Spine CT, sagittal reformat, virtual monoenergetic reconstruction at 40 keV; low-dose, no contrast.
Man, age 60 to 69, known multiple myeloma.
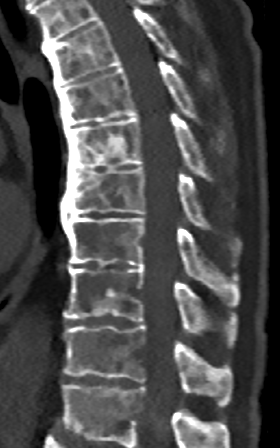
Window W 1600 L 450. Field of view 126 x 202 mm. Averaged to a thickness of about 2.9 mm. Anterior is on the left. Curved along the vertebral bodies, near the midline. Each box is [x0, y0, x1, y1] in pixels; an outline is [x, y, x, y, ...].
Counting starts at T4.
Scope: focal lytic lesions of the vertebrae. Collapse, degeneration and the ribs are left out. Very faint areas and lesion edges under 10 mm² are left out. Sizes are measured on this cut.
Levels shown: T4 to T12.
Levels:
T4: [30, 0, 157, 47]
T5: [43, 9, 209, 87]
T6: [56, 62, 196, 127]
T7: [65, 115, 206, 175]
T8: [62, 168, 239, 250]
T9: [60, 208, 239, 305]
T10: [65, 267, 237, 345]
T11: [64, 326, 233, 405]
T12: [62, 385, 228, 447]
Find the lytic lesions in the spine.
Focal lytic lesion, 4 x 3 mm, at [49, 26, 56, 34].
Focal lytic lesion, 6 x 3 mm, at [62, 8, 70, 20].
Focal lytic lesion, 7 x 5 mm, at [76, 6, 89, 18].
Focal lytic lesion, 13 x 7 mm, seen as 2 separate areas, of which the first was measured, [75, 89, 90, 116] and [95, 104, 106, 115].
Focal lytic lesion, 5 x 3 mm, at [114, 77, 122, 84].
Focal lytic lesion, 10 x 6 mm, at [86, 130, 106, 145].
Focal lytic lesion, 11 x 3 mm, at [123, 129, 131, 152].
Focal lytic lesion, 8 x 4 mm, seen as 2 separate areas, of which the first was measured, [127, 177, 135, 194] and [112, 197, 122, 206].
Focal lytic lesion, 26 x 16 mm, outline [112, 222, 119, 222, 122, 226, 125, 223, 129, 225, 128, 229, 119, 233, 113, 240, 115, 246, 124, 247, 124, 256, 117, 257, 113, 252, 87, 252, 86, 247, 78, 241, 75, 232, 78, 223, 96, 223, 104, 226].
Focal lytic lesion, 23 x 16 mm, outline [108, 271, 113, 276, 115, 275, 116, 278, 120, 278, 116, 286, 113, 287, 110, 285, 107, 287, 102, 297, 98, 294, 90, 296, 88, 301, 90, 306, 89, 312, 81, 309, 78, 300, 78, 276, 84, 273, 96, 276].
Focal lytic lesion, 8 x 6 mm, at [114, 420, 131, 434].